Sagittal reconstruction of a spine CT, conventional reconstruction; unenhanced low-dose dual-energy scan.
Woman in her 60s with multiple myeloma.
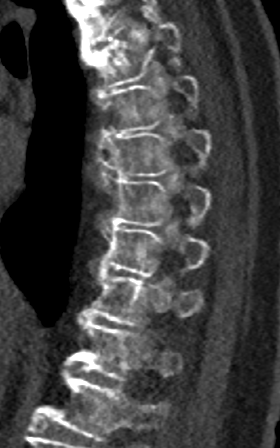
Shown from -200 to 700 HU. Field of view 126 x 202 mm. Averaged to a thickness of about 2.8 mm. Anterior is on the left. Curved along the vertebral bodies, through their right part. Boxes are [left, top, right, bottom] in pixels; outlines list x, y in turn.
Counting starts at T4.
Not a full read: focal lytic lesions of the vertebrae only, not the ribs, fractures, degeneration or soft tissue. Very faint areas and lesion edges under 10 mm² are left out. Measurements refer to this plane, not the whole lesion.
Levels shown: T4 to L1.
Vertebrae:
T4: [71, 0, 160, 51]
T5: [81, 12, 180, 94]
T6: [98, 75, 198, 134]
T7: [99, 130, 211, 178]
T8: [102, 179, 211, 225]
T9: [100, 225, 208, 275]
T10: [79, 276, 202, 325]
T11: [64, 321, 181, 380]
T12: [29, 372, 169, 440]
L1: [26, 437, 147, 447]
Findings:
Lytic lesion, 7 mm, at [130, 63, 141, 74].
In all, one lytic lesion on this image.